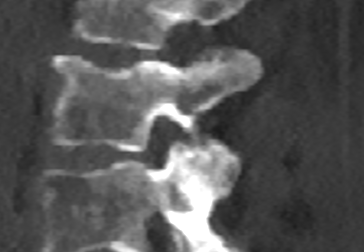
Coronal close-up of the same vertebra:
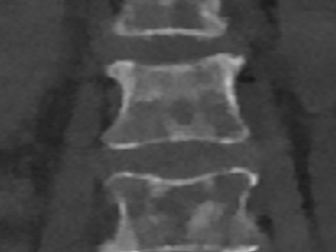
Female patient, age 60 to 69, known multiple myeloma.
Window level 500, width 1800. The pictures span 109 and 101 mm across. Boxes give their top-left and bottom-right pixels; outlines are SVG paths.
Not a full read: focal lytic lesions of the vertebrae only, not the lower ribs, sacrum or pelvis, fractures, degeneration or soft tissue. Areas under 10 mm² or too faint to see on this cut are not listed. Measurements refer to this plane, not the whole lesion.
Spine CT, one level in sagittal and coronal reformats, monoenergetic 40 keV image; low-dose technique without contrast.
Lumbar spine.
Centered on L2. Neighbors in view: L1 and L3.
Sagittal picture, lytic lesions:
10 by 6 mm lytic lesion, at x1=69 y1=105 x2=87 y2=138.
27 by 18 mm lytic lesion, outline M55 176L84 178L91 191L102 196L112 186L118 192L129 194L128 201L117 202L121 209H129L117 218L116 226L105 232L106 240L89 242V238L105 225L101 206L94 201L80 206L73 205L70 218L58 219L53 216L52 204L57 193L43 183L47 178Z.
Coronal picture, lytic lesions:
- Partly shown lytic lesion, at x1=171 y1=0 x2=196 y2=28.
- 8 by 6 mm lytic lesion, at x1=172 y1=99 x2=193 y2=124.
- 11 by 6 mm lytic lesion, at x1=207 y1=103 x2=236 y2=136.
- 30 by 15 mm lytic lesion, in 2 parts (size of the first), outline M228 173H240L248 180V187L239 196L238 207L230 217L223 216L226 206L220 201L208 198L202 202H186L183 205L184 212L189 216L185 223L186 233L179 234L163 211H155L154 200L171 188L201 183L205 191H211L214 178Z and x1=125 y1=179 x2=147 y2=219.
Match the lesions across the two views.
The lesion at x1=69 y1=105 x2=87 y2=138 (sagittal) is the one at x1=207 y1=103 x2=236 y2=136 (coronal): 6 mm front to back, 9 mm side to side, 10 mm tall.